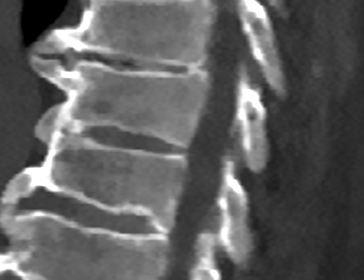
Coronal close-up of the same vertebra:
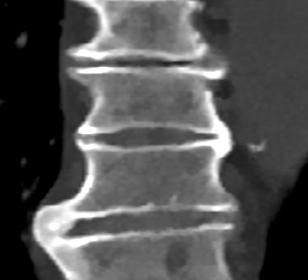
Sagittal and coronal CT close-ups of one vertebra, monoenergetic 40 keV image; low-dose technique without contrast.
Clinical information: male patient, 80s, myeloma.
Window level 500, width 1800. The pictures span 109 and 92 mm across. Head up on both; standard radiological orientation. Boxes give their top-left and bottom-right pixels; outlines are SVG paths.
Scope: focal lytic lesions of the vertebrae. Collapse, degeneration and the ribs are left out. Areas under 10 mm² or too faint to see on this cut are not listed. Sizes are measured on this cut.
The pictures show the thoracic spine.
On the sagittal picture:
No lytic lesion was outlined on this cut.
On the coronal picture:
[{"label": "focal lytic lesion", "size": "11 by 7 mm", "location": "x1=164 y1=241 x2=188 y2=276"}]